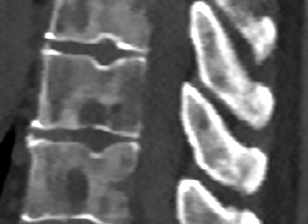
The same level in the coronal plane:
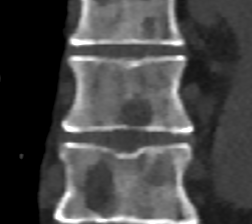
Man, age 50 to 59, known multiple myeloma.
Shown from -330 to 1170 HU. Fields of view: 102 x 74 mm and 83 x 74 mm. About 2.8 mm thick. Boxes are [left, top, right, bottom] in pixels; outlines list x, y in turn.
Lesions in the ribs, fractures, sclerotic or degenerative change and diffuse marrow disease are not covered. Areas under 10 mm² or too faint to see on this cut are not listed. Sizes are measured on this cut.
Spine CT, one level in sagittal and coronal reformats, 40 keV virtual monoenergetic image; unenhanced low-dose dual-energy scan.
Region: thoracic spine.
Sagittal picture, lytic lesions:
| Label | Size on this cut | Position |
|---|---|---|
| focal osteolytic lesion | 7 x 3 mm | [51, 98, 60, 119] |
| focal osteolytic lesion | 25 x 16 mm | [79, 77, 142, 130] |
| focal osteolytic lesion | 15 x 9 mm | [59, 168, 86, 212] |
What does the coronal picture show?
| Finding | Size | Location |
|---|---|---|
| focal osteolytic lesion | 10 x 8 mm | outline [163, 13, 167, 18, 167, 29, 170, 35, 163, 37, 161, 21, 157, 19, 153, 23, 153, 37, 150, 38, 143, 22, 148, 17, 158, 19] |
| focal osteolytic lesion | 13 x 11 mm | [115, 94, 153, 128] |
| focal osteolytic lesion | 21 x 12 mm | [79, 152, 114, 215] |
| focal osteolytic lesion | 10 x 8 mm | seen as 2 separate areas, of which the first was measured, outline [158, 160, 162, 163, 162, 174, 171, 177, 174, 183, 171, 181, 159, 185, 146, 183, 144, 177, 149, 173, 154, 173] and [132, 154, 145, 172] |
| focal osteolytic lesion | 8 x 5 mm | [135, 202, 153, 218] |
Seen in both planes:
Sagittal [79, 77, 142, 130] matches coronal [115, 94, 153, 128]; AP 21 mm, transverse 13 mm, craniocaudal 18 mm.
The lesion at [59, 168, 86, 212] (sagittal) is the one at [79, 152, 114, 215] (coronal): 9 mm front to back, 12 mm side to side, 21 mm tall.